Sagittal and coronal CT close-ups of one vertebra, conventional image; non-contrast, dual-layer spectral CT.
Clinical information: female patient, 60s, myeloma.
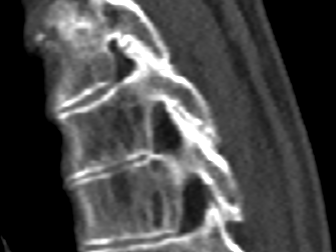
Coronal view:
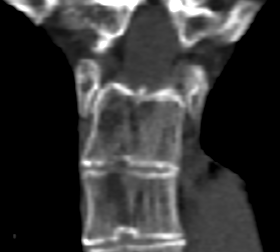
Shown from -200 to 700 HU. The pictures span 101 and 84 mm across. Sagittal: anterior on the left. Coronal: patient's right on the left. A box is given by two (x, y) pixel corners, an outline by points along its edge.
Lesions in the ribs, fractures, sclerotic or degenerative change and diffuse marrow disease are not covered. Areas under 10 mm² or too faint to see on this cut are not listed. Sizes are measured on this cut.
Region: thoracic spine.
Centered on T5. Also in view: T3, T4, T6 and T7.
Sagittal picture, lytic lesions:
Lytic lesion, 18 x 13 mm, seen as 2 separate areas, of which the first was measured, outline (102, 107) (119, 107) (123, 110) (133, 132) (133, 140) (129, 147) (125, 147) (117, 138) (115, 149) (102, 150) (97, 156) (98, 159) (89, 159) (85, 155) (85, 148) (92, 143) (92, 137) (111, 136) (113, 117) (102, 115) and (132, 105)-(142, 121).
Lytic lesion, 10 x 5 mm, outline (118, 173) (126, 176) (129, 186) (128, 203) (118, 201) (114, 194) (111, 180).
Lytic lesion, 10 x 3 mm, at (153, 191)-(162, 225).
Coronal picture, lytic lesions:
- Lytic lesion, 11 x 7 mm, outline (109, 107) (119, 108) (122, 112) (122, 123) (116, 127) (112, 138) (105, 140) (98, 126) (101, 122) (101, 112).
- Lytic lesion, 16 x 11 mm, outline (113, 172) (122, 176) (129, 210) (136, 205) (134, 200) (137, 192) (142, 193) (143, 215) (137, 217) (134, 222) (128, 224) (119, 221) (118, 207) (101, 195) (104, 191) (105, 177).
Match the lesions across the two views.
Sagittal (111, 173)-(129, 203) matches coronal (101, 172)-(143, 224); AP 6 mm, transverse 13 mm, craniocaudal 16 mm.